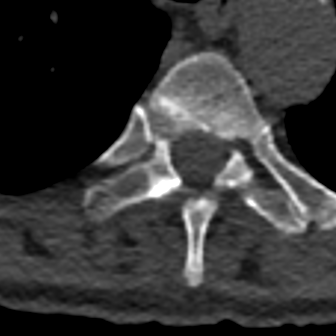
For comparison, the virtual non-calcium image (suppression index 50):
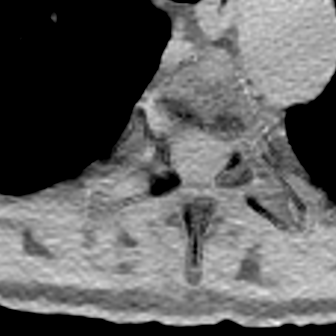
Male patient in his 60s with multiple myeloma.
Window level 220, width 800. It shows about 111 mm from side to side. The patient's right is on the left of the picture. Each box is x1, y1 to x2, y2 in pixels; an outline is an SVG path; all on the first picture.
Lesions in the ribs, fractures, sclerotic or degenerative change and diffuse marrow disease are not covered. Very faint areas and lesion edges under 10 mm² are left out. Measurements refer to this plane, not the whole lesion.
Top picture: axial CT slice, enlarged on the vertebra, conventional reconstruction; non-contrast, dual-layer spectral CT.
The slice lies in the thoracic spine.
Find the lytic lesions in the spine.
No focal lytic lesion is marked on this image.